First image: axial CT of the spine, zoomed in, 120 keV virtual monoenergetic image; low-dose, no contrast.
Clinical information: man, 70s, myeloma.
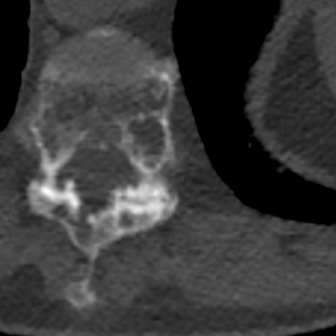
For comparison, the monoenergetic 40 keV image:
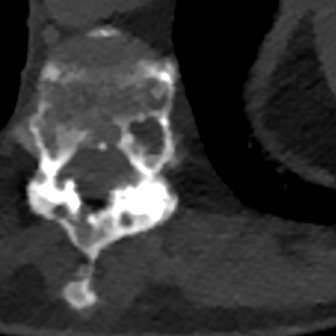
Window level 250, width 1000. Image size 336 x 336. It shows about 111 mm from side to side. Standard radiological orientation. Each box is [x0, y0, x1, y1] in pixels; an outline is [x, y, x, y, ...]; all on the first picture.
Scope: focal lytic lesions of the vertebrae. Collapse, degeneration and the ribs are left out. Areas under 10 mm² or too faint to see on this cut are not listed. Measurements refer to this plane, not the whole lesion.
Region: thoracic spine.
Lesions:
| Finding | Size | Location |
|---|---|---|
| lytic lesion | 14 mm | [130, 116, 162, 154] |